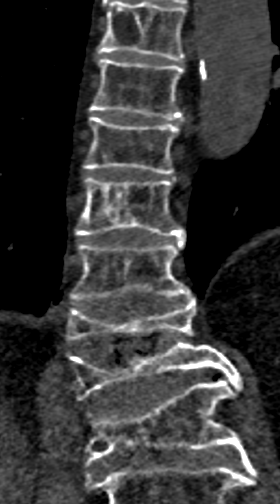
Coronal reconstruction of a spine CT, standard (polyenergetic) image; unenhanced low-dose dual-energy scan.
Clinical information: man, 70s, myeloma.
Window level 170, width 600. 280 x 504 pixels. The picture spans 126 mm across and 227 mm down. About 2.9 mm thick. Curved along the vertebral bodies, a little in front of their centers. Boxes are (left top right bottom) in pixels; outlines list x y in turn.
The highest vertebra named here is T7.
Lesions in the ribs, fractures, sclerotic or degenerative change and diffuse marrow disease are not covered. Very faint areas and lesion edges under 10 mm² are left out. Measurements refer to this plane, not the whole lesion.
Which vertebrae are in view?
Levels shown: T7 to L3.
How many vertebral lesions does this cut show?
13 lytic lesions.
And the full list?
- Lytic lesion, 18 mm, seen as 2 separate areas, of which the first was measured, outline (114 11 130 14 133 17 138 31 138 40 135 43 123 44 117 42 117 37 113 30 113 23 111 21) and outline (156 15 160 16 158 39 160 41 166 39 167 41 163 44 164 49 161 48 162 43 158 43 152 47 148 39 148 28).
- Lytic lesion, 19 mm, seen as 2 separate areas, of which the first was measured, outline (109 65 119 67 125 71 125 81 120 82 117 86 121 91 134 90 134 97 131 101 125 101 119 95 114 103 111 102 111 97 107 92 107 67) and outline (161 76 169 77 169 84 161 90 162 92 168 93 168 95 163 97 161 103 153 103 151 101 154 98 152 94 154 90 153 87 157 83 153 80 156 80).
- Lytic lesion, 23 mm, seen as 2 separate areas, of which the first was measured, outline (136 144 149 151 160 151 162 153 162 161 157 166 153 166 143 159 117 161 113 158 113 152 118 148 134 146) and (96 127 113 162).
- Lytic lesion, 10 mm, seen as 2 separate areas, of which the first was measured, (92 189 101 211) and (92 221 108 228).
- Lytic lesion, 18 mm, seen as 2 separate areas, of which the first was measured, outline (155 197 162 198 162 216 171 224 167 231 163 231 157 225 160 223 159 221 155 220 152 223 149 223 133 213 136 210 151 212) and (129 187 149 202).
- Lytic lesion, 7 mm, at (90 258 101 272).
- Lytic lesion, 16 mm, outline (138 256 146 256 149 261 160 269 162 274 154 277 152 279 153 281 140 281 148 279 145 277 129 275 128 271).
- Lytic lesion, 5 mm, at (79 323 88 331).
- Lytic lesion, 7 mm, at (76 365 88 376).
- Lytic lesion, 6 mm, at (93 441 106 450).
- Lytic lesion, 6 mm, at (121 426 134 435).
- Lytic lesion, 15 mm, seen as 3 separate areas, of which the first was measured, outline (193 393 196 394 199 402 199 405 194 407 195 413 193 415 199 419 198 425 196 425 189 413 184 410 176 409 176 405 179 401), (151 418 169 437) and (183 428 189 439).
- Lytic lesion, partly visible, seen as 3 separate areas, outline (185 479 201 480 203 482 202 488 204 493 212 496 214 500 210 503 167 503 165 500 157 499 163 489 182 488 181 485 162 486 158 485 157 482), outline (143 481 147 482 145 486 148 488 148 503 120 503 116 500 115 497 118 490 122 489 125 484 131 484 134 490 137 491 139 485) and (206 476 221 491).